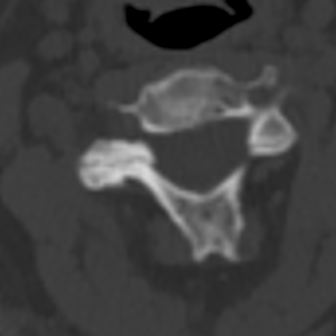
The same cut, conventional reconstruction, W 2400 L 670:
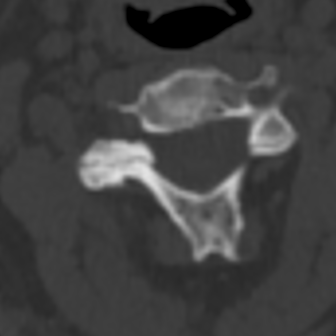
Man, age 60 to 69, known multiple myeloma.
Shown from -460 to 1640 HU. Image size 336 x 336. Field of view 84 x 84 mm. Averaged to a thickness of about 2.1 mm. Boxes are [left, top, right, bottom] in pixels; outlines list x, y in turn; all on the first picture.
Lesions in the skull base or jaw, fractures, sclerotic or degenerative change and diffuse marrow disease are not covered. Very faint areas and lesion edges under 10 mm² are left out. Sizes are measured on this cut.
Top picture: spine CT, axial close-up, virtual monoenergetic reconstruction at 80 keV; low-dose technique without contrast.
Region: cervical spine.
Levels in the slice: C2 and C3.
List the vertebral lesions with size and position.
No lytic lesion is recorded on this cut.